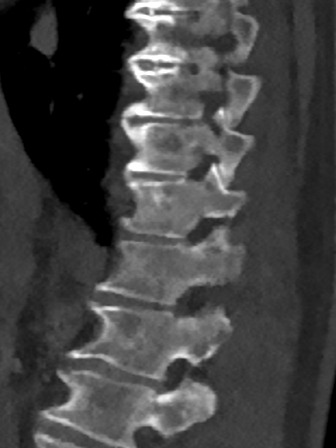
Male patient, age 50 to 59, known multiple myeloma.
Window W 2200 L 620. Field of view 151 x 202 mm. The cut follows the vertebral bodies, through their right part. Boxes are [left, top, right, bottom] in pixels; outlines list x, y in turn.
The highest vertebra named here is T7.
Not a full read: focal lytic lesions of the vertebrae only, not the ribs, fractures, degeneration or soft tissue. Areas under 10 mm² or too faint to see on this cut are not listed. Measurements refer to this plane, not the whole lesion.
Sagittal reconstruction of a spine CT, 40 keV virtual monoenergetic image; non-contrast, dual-layer spectral CT.
Vertebrae in view: T7 to L3.
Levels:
T7: [130, 0, 246, 11]; T8: [130, 12, 257, 63]; T9: [124, 63, 258, 123]; T10: [122, 109, 251, 181]; T11: [122, 165, 244, 237]; T12: [98, 230, 244, 303]; L1: [69, 304, 231, 378]; L2: [41, 371, 214, 447]; L3: [35, 433, 79, 447]
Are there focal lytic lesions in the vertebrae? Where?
No lytic lesion was outlined on this cut.